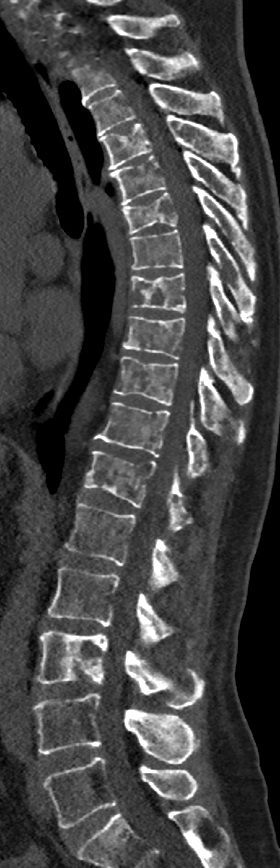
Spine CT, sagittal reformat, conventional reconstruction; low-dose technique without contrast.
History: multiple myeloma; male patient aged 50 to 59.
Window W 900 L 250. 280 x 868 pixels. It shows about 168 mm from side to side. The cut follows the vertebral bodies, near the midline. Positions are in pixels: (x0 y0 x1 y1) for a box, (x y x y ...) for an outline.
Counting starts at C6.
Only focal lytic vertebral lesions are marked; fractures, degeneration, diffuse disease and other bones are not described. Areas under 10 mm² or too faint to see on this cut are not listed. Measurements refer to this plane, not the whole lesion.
Vertebrae in view: C6 to L5.
Findings:
Partly shown focal lytic lesion, outline (41 0 55 0 63 9 52 15 55 28 63 28 63 17 70 12 95 30 92 33 98 35 99 47 94 51 100 54 95 58 108 65 112 73 104 69 94 70 90 64 77 66 76 57 70 57 66 65 74 80 63 78 53 70 51 63 29 44 37 33 24 28 32 6). 0.6 x 0.5 cm focal lytic lesion, in 2 parts (size of the first), (112 139 120 147) and (118 152 127 159). Focal lytic lesion, 0.9 x 0.6 cm, in 2 parts (size of the first), (126 166 140 177) and (144 162 152 169). Focal lytic lesion, 0.5 x 0.4 cm, at (137 185 143 192). 0.5 x 0.3 cm focal lytic lesion, at (134 222 141 227). 1.1 x 0.8 cm focal lytic lesion, at (159 200 175 216). 1.0 x 0.5 cm focal lytic lesion, at (138 248 146 263). 0.7 x 0.5 cm focal lytic lesion, at (163 256 173 266). Focal lytic lesion, 1.6 x 0.9 cm, in 2 parts (size of the first), (130 282 150 304) and (151 288 164 305). Focal lytic lesion, 1.0 x 0.5 cm, at (165 337 175 352). Focal lytic lesion, 0.4 x 0.3 cm, at (124 360 130 365). Focal lytic lesion, 1.7 x 0.8 cm, at (133 364 146 391). Focal lytic lesion, 0.5 x 0.3 cm, at (149 437 156 441). Focal lytic lesion, 0.4 x 0.3 cm, at (151 413 156 418). Focal lytic lesion, 1.9 x 1.1 cm, at (94 456 112 485). 1.0 x 0.7 cm focal lytic lesion, at (125 485 137 498). 1.1 x 0.7 cm focal lytic lesion, at (133 463 151 475). 1.4 x 1.0 cm focal lytic lesion, in 2 parts (size of the first), (81 642 101 658) and (74 665 86 679). 1.5 x 1.0 cm focal lytic lesion, at (91 771 108 793).
In all, 19 focal lytic lesions on this image.